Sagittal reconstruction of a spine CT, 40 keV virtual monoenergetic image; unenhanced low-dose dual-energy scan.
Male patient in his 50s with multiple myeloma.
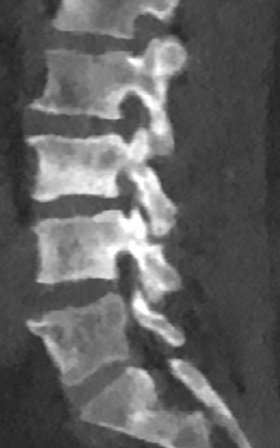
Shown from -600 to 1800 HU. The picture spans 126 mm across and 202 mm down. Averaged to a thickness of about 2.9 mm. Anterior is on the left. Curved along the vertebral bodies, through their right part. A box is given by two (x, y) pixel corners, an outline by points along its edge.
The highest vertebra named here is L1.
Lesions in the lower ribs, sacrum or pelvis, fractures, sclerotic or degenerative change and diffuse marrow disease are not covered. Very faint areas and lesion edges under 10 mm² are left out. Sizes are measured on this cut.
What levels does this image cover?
The image shows L1 to L5.
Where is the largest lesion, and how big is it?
14 x 7 mm osteolytic lesion, at (59, 76)-(76, 105).
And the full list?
14 x 7 mm osteolytic lesion, at (59, 76)-(76, 105).
10 x 5 mm osteolytic lesion, at (52, 327)-(64, 345).